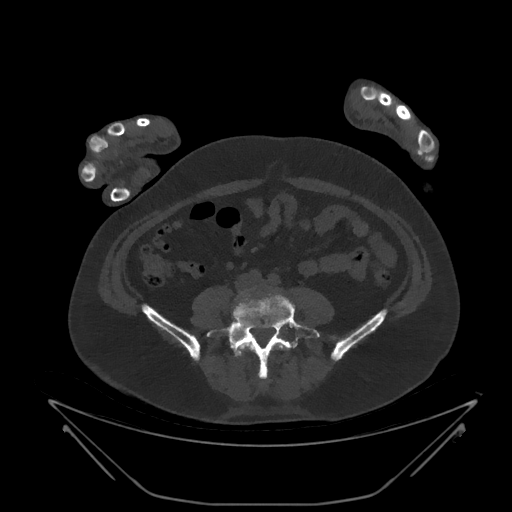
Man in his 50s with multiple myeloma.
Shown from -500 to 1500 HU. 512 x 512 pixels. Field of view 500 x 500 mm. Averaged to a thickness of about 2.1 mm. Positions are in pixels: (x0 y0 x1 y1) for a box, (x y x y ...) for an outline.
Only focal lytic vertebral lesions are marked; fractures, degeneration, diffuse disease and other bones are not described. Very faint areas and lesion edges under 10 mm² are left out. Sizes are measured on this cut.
CT, axial slice, full field of view, 40 keV virtual monoenergetic image; low-dose technique without contrast.
Region: lumbar spine.
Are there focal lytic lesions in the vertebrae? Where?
- Focal osteolytic lesion, 7 by 4 mm, at (260 318 264 324).
- Focal osteolytic lesion, 20 by 16 mm, at (278 324 296 341).